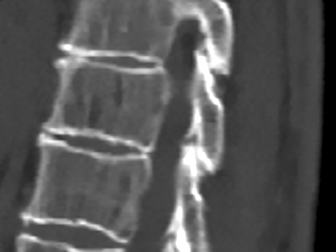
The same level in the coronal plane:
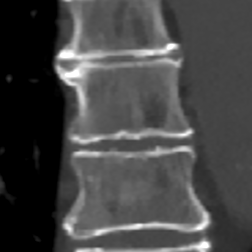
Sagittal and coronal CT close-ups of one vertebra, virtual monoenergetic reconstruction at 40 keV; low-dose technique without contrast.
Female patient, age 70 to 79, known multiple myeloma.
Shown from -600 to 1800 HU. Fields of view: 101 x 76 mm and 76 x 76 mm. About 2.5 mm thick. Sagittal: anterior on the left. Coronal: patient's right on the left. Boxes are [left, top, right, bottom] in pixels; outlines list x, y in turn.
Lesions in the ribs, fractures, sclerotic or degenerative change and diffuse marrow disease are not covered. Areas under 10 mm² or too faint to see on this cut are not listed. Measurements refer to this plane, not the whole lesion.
Region: thoracic spine.
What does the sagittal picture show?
[{"label": "lytic lesion", "size": "10 x 4 mm", "location": "[89, 95, 102, 127]"},
{"label": "lytic lesion", "size": "6 x 2 mm", "location": "[113, 86, 121, 105]"},
{"label": "lytic lesion", "size": "5 x 3 mm", "location": "[119, 173, 129, 189]"}]
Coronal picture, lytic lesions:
[{"label": "lytic lesion", "size": "15 x 10 mm", "location": "[112, 2, 150, 45]"},
{"label": "lytic lesion", "size": "11 x 7 mm", "location": "[142, 94, 166, 127]"},
{"label": "lytic lesion", "size": "7 x 4 mm", "location": "[156, 168, 169, 190]"}]
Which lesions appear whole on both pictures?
Sagittal [89, 95, 102, 127] matches coronal [142, 94, 166, 127]; AP 4 mm, transverse 7 mm, craniocaudal 10 mm.